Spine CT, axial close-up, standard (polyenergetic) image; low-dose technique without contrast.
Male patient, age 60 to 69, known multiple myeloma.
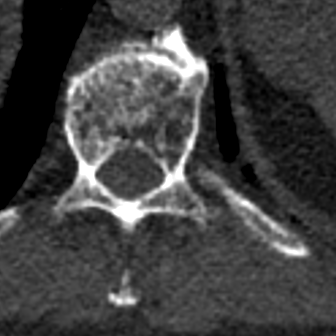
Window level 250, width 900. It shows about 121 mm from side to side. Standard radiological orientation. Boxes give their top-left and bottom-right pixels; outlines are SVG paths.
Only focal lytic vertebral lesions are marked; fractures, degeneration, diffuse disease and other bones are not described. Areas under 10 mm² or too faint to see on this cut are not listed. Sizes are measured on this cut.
The slice lies in the thoracic spine.
The slice cuts parts of T10 and T11.
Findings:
[{"label": "focal lytic lesion", "size": "2.1 x 1.1 cm", "location": "in 7 parts (size of the first), outline M160 105L169 106L170 110L167 117L170 120H180L183 125L189 127L188 133L181 140L178 159L175 162H172L166 154L170 147L166 143L165 123L157 119V109Z, x1=179 y1=98 x2=192 y2=113, x1=161 y1=80 x2=175 y2=94, x1=79 y1=121 x2=90 y2=138, x1=111 y1=77 x2=132 y2=89, x1=152 y1=74 x2=162 y2=84 and x1=84 y1=97 x2=94 y2=111"},
{"label": "focal lytic lesion", "size": "1.2 x 0.6 cm", "location": "x1=122 y1=125 x2=154 y2=140"}]